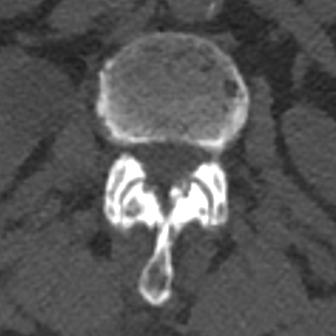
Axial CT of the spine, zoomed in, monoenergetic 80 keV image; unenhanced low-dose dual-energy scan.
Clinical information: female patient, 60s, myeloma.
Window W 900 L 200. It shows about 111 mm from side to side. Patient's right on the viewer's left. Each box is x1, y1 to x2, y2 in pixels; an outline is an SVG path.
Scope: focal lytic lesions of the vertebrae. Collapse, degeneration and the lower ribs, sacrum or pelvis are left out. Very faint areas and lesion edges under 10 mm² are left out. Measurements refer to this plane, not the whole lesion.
The slice lies in the lumbar spine.
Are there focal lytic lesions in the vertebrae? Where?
- Focal osteolytic lesion, 5 mm, at x1=200 y1=61 x2=213 y2=71.
- Focal osteolytic lesion, 6 mm, at x1=223 y1=80 x2=235 y2=96.